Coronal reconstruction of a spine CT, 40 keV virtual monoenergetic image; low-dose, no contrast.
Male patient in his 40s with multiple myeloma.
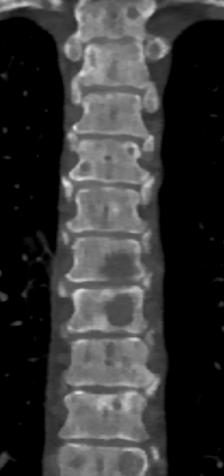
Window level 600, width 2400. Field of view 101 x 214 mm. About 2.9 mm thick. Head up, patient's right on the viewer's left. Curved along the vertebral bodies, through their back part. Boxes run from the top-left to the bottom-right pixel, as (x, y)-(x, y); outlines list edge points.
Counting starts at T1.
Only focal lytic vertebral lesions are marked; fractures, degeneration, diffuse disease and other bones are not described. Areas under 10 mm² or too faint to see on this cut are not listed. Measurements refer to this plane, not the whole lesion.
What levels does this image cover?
The image shows T1 to T10.
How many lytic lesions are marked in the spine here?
Eight focal osteolytic lesions.
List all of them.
5 x 4 mm focal osteolytic lesion, at (128, 7)-(138, 17).
5 x 4 mm focal osteolytic lesion, at (80, 162)-(90, 170).
16 x 12 mm focal osteolytic lesion, outline (122, 254) (126, 254) (135, 266) (135, 271) (129, 279) (111, 279) (105, 273) (100, 272) (100, 268) (107, 260) (120, 260).
15 x 12 mm focal osteolytic lesion, outline (117, 296) (127, 296) (131, 298) (131, 320) (122, 325) (112, 324) (109, 321) (108, 314) (104, 308) (105, 303) (113, 301).
10 x 5 mm focal osteolytic lesion, at (104, 343)-(114, 364).
5 x 3 mm focal osteolytic lesion, at (113, 400)-(120, 408).
6 x 5 mm focal osteolytic lesion, at (69, 457)-(81, 467).
Partly shown focal osteolytic lesion, in 2 parts, (117, 453)-(135, 475) and (97, 461)-(103, 470).